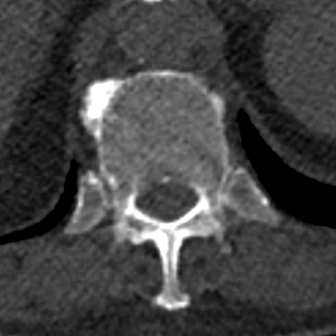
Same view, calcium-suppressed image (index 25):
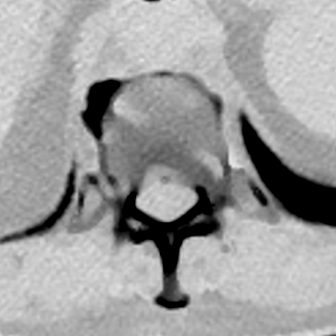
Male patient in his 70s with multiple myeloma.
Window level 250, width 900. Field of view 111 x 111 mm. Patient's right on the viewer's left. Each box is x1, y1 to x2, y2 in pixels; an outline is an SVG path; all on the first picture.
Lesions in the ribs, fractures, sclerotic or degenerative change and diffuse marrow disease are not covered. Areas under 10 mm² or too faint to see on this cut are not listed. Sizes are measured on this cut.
First image: axial CT of the spine, zoomed in, conventional image; low-dose technique without contrast.
The slice lies in the thoracic spine.
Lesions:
| Label | Size on this cut | Position |
|---|---|---|
| focal lytic lesion | 12 x 4 mm | outline M199 152H208L217 159L222 169V177L219 180L206 160L199 158Z |